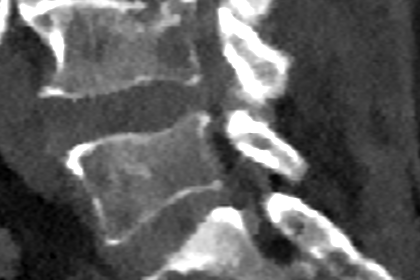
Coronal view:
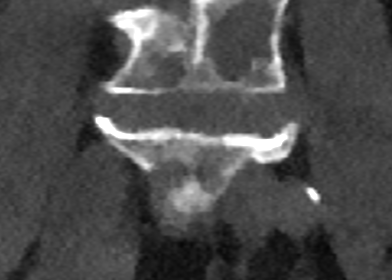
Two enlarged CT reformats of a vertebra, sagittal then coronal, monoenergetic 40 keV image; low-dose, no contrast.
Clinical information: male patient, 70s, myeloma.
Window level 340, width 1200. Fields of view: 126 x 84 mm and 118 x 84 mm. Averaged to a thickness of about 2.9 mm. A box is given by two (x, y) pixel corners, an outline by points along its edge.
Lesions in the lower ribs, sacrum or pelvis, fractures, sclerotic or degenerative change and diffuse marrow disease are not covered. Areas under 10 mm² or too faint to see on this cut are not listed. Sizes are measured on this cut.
The pictures show the lumbar spine.
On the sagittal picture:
16 x 12 mm focal lytic lesion, in 2 parts (size of the first), outline (78, 14) (81, 15) (88, 33) (98, 27) (106, 34) (108, 41) (105, 45) (104, 61) (101, 63) (84, 59) (79, 55) (67, 54) (69, 45) (66, 34) (74, 16) and outline (183, 20) (189, 23) (189, 30) (183, 35) (189, 49) (186, 58) (189, 66) (175, 67) (162, 61) (155, 47) (168, 27) (178, 26).
7 x 5 mm focal lytic lesion, at (86, 165)-(106, 185).
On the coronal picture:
- 12 x 10 mm focal lytic lesion, outline (152, 52) (162, 57) (176, 56) (182, 59) (181, 63) (186, 73) (178, 83) (168, 87) (155, 80) (155, 66) (148, 61).
- Partly shown focal lytic lesion, outline (244, 0) (267, 0) (274, 10) (267, 41) (270, 56) (255, 57) (246, 73) (230, 81) (216, 71) (206, 44) (210, 24).
- 12 x 8 mm focal lytic lesion, outline (158, 162) (179, 162) (186, 166) (189, 173) (183, 178) (182, 186) (166, 187) (154, 180) (151, 175).
- 7 x 6 mm focal lytic lesion, outline (201, 160) (215, 167) (215, 173) (202, 181) (197, 180) (194, 174).
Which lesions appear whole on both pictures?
Sagittal (86, 165)-(106, 185) matches coronal (194, 160)-(215, 181); AP 6 mm, transverse 6 mm, craniocaudal 6 mm.